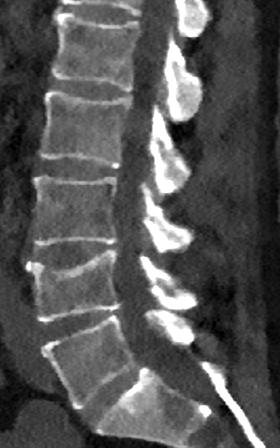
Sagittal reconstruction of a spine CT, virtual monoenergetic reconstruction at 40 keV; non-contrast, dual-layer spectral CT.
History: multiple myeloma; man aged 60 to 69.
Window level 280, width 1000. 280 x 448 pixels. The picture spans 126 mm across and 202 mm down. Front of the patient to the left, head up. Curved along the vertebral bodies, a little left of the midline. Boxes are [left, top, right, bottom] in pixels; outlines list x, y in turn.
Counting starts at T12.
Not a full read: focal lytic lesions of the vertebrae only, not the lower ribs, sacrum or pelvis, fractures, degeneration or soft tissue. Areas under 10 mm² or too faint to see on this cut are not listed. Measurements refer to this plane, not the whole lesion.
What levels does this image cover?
Levels shown: T12 to L5.
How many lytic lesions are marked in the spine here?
Three focal osteolytic lesions.
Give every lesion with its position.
Focal osteolytic lesion, 0.6 x 0.4 cm, at [73, 25, 84, 36].
Focal osteolytic lesion, 2.0 x 1.1 cm, outline [106, 267, 109, 267, 109, 271, 104, 271, 107, 280, 107, 283, 104, 286, 109, 292, 99, 293, 88, 298, 77, 296, 85, 293, 89, 288, 87, 283, 89, 280, 88, 278, 91, 277, 91, 279, 94, 280, 94, 276, 100, 276, 101, 274, 98, 272, 103, 272].
Focal osteolytic lesion, 1.6 x 1.0 cm, outline [102, 338, 116, 340, 118, 342, 116, 345, 122, 347, 126, 362, 120, 368, 113, 368, 117, 354, 107, 355, 100, 352, 97, 348, 102, 344].